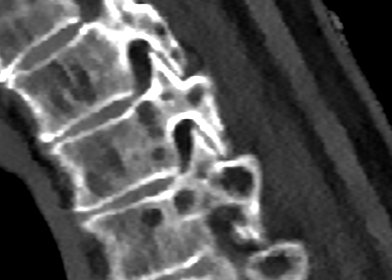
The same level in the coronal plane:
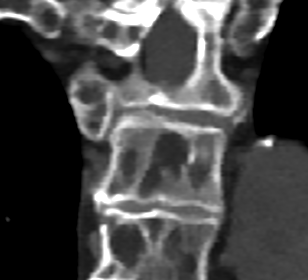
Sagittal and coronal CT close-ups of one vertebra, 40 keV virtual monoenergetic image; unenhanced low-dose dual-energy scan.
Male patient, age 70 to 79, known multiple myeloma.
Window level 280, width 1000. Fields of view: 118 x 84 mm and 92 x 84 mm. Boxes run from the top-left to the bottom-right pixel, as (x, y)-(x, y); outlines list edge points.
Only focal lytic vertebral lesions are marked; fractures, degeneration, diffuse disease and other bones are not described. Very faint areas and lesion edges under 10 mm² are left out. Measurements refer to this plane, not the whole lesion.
The pictures show the thoracic spine.
Centered on T6. Neighbors in view: T4, T5, T7 and T8.
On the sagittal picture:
- Focal osteolytic lesion, partly visible, at (0, 29)-(17, 61).
- Focal osteolytic lesion, 18 x 14 mm, outline (51, 63) (61, 66) (74, 85) (77, 79) (70, 67) (78, 65) (88, 75) (95, 99) (91, 103) (74, 99) (69, 87) (61, 87) (63, 99) (69, 110) (64, 111) (57, 107) (51, 101) (50, 85) (42, 79) (50, 75) (48, 65).
- Focal osteolytic lesion, 16 x 11 mm, seen as 3 separate areas, of which the first was measured, outline (100, 142) (107, 143) (118, 152) (125, 172) (119, 176) (107, 170) (102, 178) (108, 182) (108, 187) (102, 193) (96, 194) (88, 185) (87, 173) (101, 161) (100, 157) (106, 152) (100, 147), (139, 101)-(163, 137) and (146, 147)-(164, 160).
- Focal osteolytic lesion, 10 x 6 mm, at (142, 209)-(160, 242).
- Focal osteolytic lesion, 5 x 4 mm, at (178, 193)-(190, 208).
- Focal osteolytic lesion, 8 x 6 mm, at (226, 169)-(251, 191).
- Focal osteolytic lesion, 7 x 5 mm, at (265, 257)-(287, 273).
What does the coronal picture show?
Focal osteolytic lesion, 23 x 18 mm, seen as 2 separate areas, of which the first was measured, outline (163, 131) (175, 132) (187, 140) (189, 164) (204, 160) (209, 163) (210, 169) (200, 187) (192, 185) (188, 168) (182, 166) (178, 176) (167, 168) (163, 169) (161, 181) (156, 188) (150, 193) (139, 192) (139, 184) (152, 164) (155, 143) and (123, 149)-(136, 181).
Focal osteolytic lesion, 16 x 10 mm, seen as 3 separate areas, of which the first was measured, (110, 219)-(145, 267), (165, 229)-(197, 279) and (149, 218)-(161, 232).